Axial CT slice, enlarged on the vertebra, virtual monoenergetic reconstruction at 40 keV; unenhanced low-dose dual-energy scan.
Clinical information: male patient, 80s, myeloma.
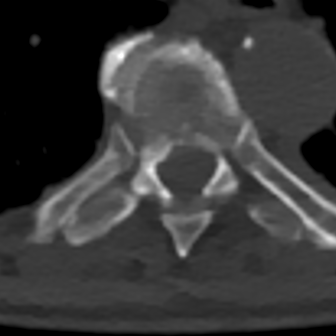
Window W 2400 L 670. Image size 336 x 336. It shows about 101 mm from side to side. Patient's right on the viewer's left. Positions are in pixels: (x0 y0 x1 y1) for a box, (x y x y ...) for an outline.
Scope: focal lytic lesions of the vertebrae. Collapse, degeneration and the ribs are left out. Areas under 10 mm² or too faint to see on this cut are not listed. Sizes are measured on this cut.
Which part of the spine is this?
The slice lies in the thoracic spine.
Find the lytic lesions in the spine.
No lytic lesion was outlined on this cut.